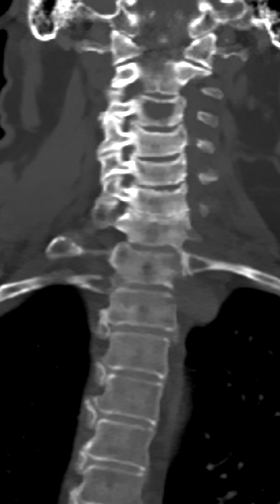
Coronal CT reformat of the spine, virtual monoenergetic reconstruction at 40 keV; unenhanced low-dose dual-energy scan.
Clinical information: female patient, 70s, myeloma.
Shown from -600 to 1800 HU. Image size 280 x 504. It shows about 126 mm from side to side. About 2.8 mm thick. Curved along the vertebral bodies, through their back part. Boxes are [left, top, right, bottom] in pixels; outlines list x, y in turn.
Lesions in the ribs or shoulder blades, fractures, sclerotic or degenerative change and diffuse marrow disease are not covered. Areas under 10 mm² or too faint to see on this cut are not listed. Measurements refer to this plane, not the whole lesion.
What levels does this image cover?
Levels shown: C1 to T6.
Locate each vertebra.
C1: [78, 31, 246, 68]
C2: [110, 62, 221, 97]
C3: [98, 90, 217, 125]
C4: [97, 120, 213, 157]
C5: [97, 151, 217, 185]
C6: [102, 176, 209, 217]
C7: [91, 199, 196, 248]
T1: [110, 244, 185, 287]
T2: [108, 287, 175, 330]
T3: [104, 332, 169, 378]
T4: [95, 374, 163, 423]
T5: [84, 418, 153, 468]
T6: [75, 464, 144, 503]
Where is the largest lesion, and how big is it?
- Lytic lesion, 1.3 x 0.8 cm, at [145, 101, 172, 118].